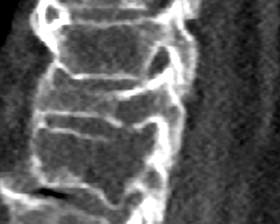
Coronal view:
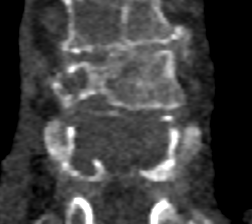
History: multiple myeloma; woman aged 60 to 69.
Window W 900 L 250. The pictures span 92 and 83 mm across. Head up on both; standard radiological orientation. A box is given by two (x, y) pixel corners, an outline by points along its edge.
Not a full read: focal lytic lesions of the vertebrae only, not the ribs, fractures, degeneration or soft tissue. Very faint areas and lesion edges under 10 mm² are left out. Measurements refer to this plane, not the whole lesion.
Spine CT, one level in sagittal and coronal reformats, conventional image; low-dose technique without contrast.
Region: thoracic spine.
Centered on T10. Also in view: T8, T9, T11 and T12.
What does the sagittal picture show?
- 25 x 15 mm focal osteolytic lesion, outline (112, 27) (128, 30) (135, 36) (135, 49) (141, 57) (127, 71) (113, 63) (110, 67) (102, 64) (96, 71) (90, 72) (88, 65) (78, 60) (68, 42) (71, 32) (80, 28) (90, 33).
- 12 x 8 mm focal osteolytic lesion, at (116, 96)-(149, 123).
- 34 x 16 mm focal osteolytic lesion, outline (43, 132) (70, 134) (106, 145) (112, 167) (117, 172) (139, 168) (124, 180) (117, 201) (112, 201) (96, 182) (88, 182) (73, 171) (46, 171) (39, 154).
- Partly shown focal osteolytic lesion, at (19, 214)-(43, 223).
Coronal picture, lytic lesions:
- Partly shown focal osteolytic lesion, in 2 parts, (74, 0)-(120, 43) and (128, 2)-(148, 37).
- 9 x 6 mm focal osteolytic lesion, at (62, 71)-(85, 91).
- 7 x 4 mm focal osteolytic lesion, at (122, 62)-(139, 77).
- 15 x 6 mm focal osteolytic lesion, in 2 parts (size of the first), (146, 122)-(170, 164) and (71, 137)-(95, 173).
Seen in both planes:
Sagittal (116, 96)-(149, 123) matches coronal (62, 71)-(85, 91); AP 11 mm, transverse 8 mm, craniocaudal 9 mm.